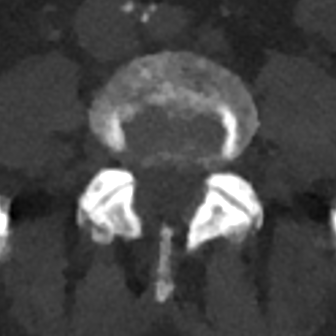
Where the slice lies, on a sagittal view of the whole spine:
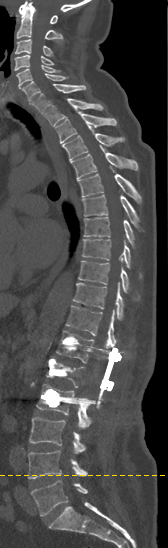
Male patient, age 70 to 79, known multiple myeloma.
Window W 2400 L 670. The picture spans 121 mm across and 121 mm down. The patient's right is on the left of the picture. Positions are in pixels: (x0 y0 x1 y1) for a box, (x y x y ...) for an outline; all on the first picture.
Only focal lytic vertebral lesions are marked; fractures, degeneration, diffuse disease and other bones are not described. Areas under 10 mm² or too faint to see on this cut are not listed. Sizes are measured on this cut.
Top picture: axial CT of the spine, zoomed in, monoenergetic 40 keV image; low-dose technique without contrast.
The slice cuts parts of L4 and L5.
Vertebra: (89 52 259 300).
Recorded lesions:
No focal lytic lesion is marked on this image.